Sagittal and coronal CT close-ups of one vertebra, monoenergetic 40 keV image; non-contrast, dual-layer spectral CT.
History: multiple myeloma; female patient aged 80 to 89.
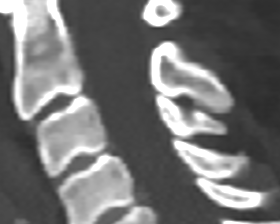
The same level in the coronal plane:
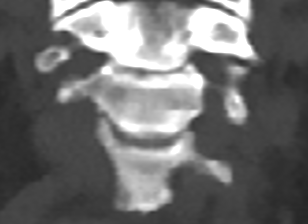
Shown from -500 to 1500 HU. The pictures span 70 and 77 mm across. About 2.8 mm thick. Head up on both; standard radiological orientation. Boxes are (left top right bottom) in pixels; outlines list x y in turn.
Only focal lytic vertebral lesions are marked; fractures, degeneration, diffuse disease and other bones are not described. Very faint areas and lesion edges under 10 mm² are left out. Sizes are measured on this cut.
Cervical spine.
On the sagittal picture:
No focal lytic lesion is marked on this image.
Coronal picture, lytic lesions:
No lytic lesion is recorded on this cut.